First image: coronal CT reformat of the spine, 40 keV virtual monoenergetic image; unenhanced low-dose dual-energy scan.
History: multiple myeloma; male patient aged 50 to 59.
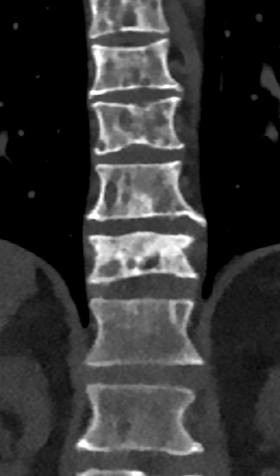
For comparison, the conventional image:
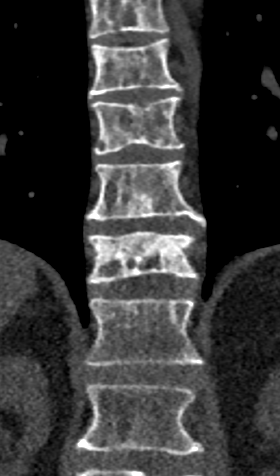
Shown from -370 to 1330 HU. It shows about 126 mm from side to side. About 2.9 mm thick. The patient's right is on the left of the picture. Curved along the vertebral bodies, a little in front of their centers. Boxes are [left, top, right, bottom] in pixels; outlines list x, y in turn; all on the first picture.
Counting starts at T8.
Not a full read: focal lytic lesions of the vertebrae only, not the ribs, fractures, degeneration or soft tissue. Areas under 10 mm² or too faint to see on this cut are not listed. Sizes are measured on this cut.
The image shows T8 to L3.
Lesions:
- Partly shown focal lytic lesion, outline [98, 0, 105, 0, 103, 2, 103, 7, 105, 9, 110, 7, 110, 0, 118, 0, 121, 3, 130, 4, 136, 17, 136, 23, 134, 25, 122, 25, 122, 19, 126, 8, 118, 8, 114, 15, 114, 19, 108, 17, 106, 10, 98, 9].
- 5 mm focal lytic lesion, at [98, 20, 105, 30].
- Partly shown focal lytic lesion, at [141, 0, 157, 8].
- 14 mm focal lytic lesion, in 3 parts (size of the first), [122, 67, 151, 85], [146, 49, 160, 73] and [105, 61, 112, 72].
- 4 mm focal lytic lesion, at [97, 141, 103, 150].
- 11 mm focal lytic lesion, at [119, 111, 135, 131].
- 19 mm focal lytic lesion, outline [163, 103, 168, 103, 170, 105, 170, 107, 162, 109, 162, 115, 166, 119, 166, 122, 153, 129, 152, 134, 155, 138, 150, 141, 142, 133, 145, 129, 143, 124, 154, 118, 154, 113, 156, 111, 155, 105].
- 21 mm focal lytic lesion, outline [116, 169, 121, 171, 121, 176, 114, 182, 116, 186, 116, 198, 108, 213, 106, 211, 104, 191, 111, 175].
- 4 mm focal lytic lesion, at [122, 193, 129, 202].
- 10 mm focal lytic lesion, at [100, 260, 120, 275].
- 9 mm focal lytic lesion, at [141, 257, 157, 268].
- 8 mm focal lytic lesion, at [117, 418, 130, 434].